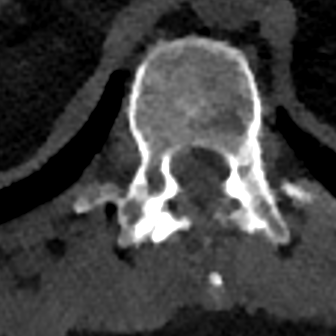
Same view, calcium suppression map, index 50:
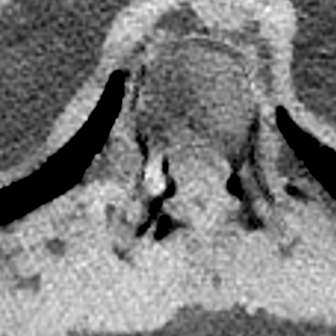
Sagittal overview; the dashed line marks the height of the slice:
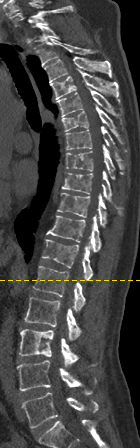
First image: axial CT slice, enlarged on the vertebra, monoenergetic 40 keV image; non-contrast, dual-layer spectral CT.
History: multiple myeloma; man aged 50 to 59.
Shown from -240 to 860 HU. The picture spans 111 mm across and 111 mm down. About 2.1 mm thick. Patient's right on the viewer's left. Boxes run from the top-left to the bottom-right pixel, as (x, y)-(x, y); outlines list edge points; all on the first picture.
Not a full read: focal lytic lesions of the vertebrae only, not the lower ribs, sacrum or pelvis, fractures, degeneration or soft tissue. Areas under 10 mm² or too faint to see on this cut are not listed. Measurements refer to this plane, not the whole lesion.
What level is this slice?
Levels in the slice: T12 and L1.
L1 lies at (81, 38)-(289, 244).
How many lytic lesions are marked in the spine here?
Three lytic lesions.
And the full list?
- Lytic lesion, 6 mm, at (127, 204)-(138, 223).
- Lytic lesion, 9 mm, outline (152, 166) (158, 166) (163, 180) (161, 188) (157, 191) (148, 190) (148, 172).
- Lytic lesion, 12 mm, outline (231, 107) (235, 107) (236, 114) (244, 125) (244, 131) (240, 135) (234, 132) (220, 132) (210, 125) (210, 119).